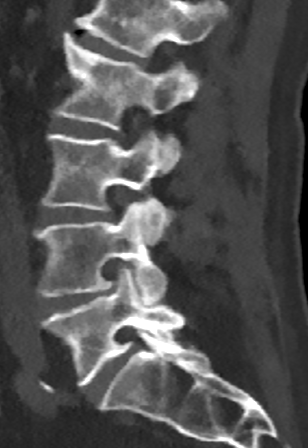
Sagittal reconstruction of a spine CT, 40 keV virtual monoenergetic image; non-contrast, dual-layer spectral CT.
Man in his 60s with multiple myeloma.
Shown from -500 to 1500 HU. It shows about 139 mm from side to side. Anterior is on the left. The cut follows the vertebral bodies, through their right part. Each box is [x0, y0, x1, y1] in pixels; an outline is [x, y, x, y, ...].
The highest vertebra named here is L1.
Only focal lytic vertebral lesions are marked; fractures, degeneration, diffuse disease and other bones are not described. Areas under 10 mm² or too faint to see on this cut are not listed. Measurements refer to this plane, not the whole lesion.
The image shows L1 to L5.
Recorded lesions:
| Label | Size on this cut | Position |
|---|---|---|
| osteolytic lesion | 1.0 x 0.6 cm | in 2 parts (size of the first), [111, 23, 127, 43] and [111, 0, 132, 14] |
| osteolytic lesion | 0.7 x 0.5 cm | [155, 93, 166, 106] |